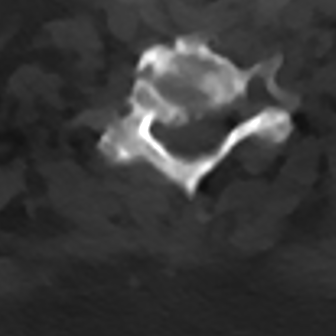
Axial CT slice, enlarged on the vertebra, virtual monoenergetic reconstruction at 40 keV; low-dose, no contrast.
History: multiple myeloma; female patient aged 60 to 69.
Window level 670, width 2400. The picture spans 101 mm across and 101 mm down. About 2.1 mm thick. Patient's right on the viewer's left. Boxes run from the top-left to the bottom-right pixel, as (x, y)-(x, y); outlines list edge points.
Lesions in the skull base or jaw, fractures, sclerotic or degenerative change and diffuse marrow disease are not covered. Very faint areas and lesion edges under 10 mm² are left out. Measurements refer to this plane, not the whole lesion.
Cervical spine.
Lesions:
No lytic lesion is recorded on this cut.